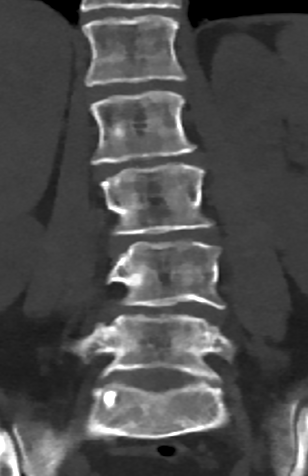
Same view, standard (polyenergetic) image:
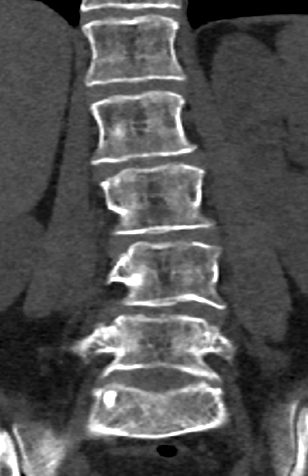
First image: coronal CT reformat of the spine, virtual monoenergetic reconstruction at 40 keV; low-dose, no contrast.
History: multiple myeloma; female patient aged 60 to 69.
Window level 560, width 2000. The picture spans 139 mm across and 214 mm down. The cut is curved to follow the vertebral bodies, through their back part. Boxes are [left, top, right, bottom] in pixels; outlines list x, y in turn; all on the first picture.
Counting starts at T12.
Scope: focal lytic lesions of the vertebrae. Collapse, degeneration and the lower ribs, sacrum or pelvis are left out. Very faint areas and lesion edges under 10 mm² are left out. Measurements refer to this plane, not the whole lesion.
Levels shown: T12 to L5.
Findings:
[{"label": "focal osteolytic lesion", "size": "0.8 x 0.3 cm", "location": "[104, 108, 111, 125]"},
{"label": "focal osteolytic lesion", "size": "0.4 x 0.3 cm", "location": "[203, 273, 211, 280]"},
{"label": "focal osteolytic lesion", "size": "1.6 x 1.2 cm", "location": "[141, 324, 173, 351]"}]